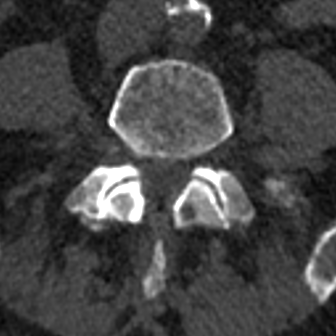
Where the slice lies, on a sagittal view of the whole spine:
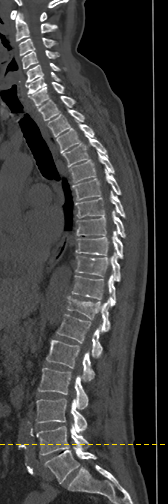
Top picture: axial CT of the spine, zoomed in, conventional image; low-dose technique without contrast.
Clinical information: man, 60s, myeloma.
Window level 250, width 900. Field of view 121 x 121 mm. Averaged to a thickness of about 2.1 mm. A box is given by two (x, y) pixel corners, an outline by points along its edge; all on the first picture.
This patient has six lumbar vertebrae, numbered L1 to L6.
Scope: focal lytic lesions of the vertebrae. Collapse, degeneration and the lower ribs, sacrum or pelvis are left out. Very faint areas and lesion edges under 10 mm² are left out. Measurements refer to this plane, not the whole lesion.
The slice cuts parts of L5 and L6.
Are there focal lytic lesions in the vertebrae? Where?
No lytic lesion was outlined on this cut.